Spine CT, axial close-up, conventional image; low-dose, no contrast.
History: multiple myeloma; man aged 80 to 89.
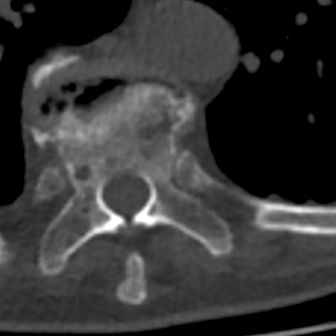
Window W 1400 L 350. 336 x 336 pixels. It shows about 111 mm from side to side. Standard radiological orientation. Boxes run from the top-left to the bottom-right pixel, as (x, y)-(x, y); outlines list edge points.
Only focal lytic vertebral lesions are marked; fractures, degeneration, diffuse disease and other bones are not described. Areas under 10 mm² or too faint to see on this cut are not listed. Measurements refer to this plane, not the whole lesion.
Thoracic spine.
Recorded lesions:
| Finding | Size | Location |
|---|---|---|
| focal osteolytic lesion | 0.5 x 0.4 cm | (76, 166)-(90, 179) |
| focal osteolytic lesion | 1.2 x 0.5 cm, attenuation near 10 HU | outline (165, 116) (170, 121) (168, 132) (157, 132) (150, 138) (138, 136) (138, 131) (142, 127) (153, 127) |